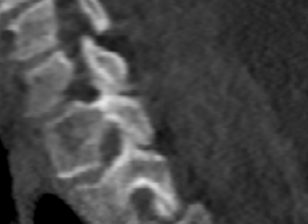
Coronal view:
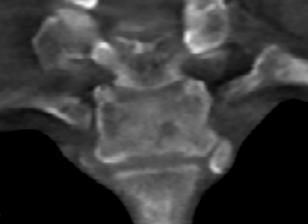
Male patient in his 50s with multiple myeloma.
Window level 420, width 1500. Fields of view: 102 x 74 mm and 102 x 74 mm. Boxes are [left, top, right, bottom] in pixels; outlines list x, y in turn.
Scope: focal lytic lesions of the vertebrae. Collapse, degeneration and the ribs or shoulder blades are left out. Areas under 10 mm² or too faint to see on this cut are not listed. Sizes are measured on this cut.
Spine CT, one level in sagittal and coronal reformats, conventional image; non-contrast, dual-layer spectral CT.
Region: cervical and thoracic spine.
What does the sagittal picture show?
12 x 8 mm lytic lesion, at [55, 117, 81, 154].
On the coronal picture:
- 12 x 6 mm lytic lesion, at [101, 103, 120, 138].
- 6 x 4 mm lytic lesion, at [160, 123, 176, 134].
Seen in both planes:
The lesion at [55, 117, 81, 154] (sagittal) is the one at [101, 103, 120, 138] (coronal): 9 mm front to back, 6 mm side to side, 12 mm tall.